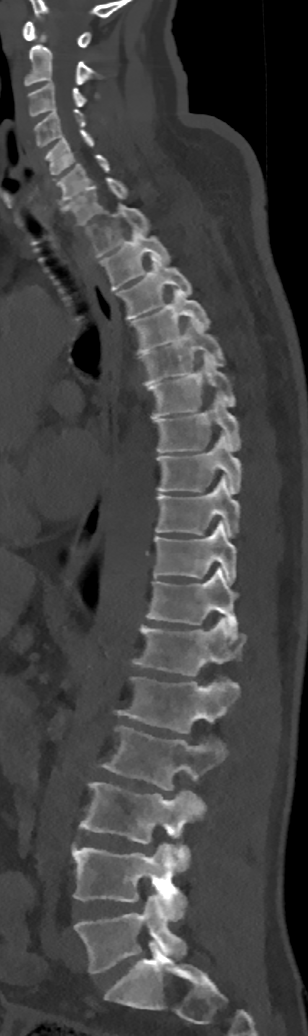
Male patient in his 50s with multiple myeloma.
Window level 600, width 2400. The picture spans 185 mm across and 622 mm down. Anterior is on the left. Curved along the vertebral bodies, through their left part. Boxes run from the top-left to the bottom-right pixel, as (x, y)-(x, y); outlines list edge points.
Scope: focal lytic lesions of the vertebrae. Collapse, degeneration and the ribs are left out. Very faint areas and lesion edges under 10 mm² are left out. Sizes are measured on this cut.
Sagittal CT reformat of the spine, virtual monoenergetic reconstruction at 40 keV; non-contrast, dual-layer spectral CT.
Levels shown: C1 to L5.
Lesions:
Focal lytic lesion, 11 x 8 mm, seen as 2 separate areas, of which the first was measured, (98, 214)-(113, 226) and (93, 229)-(102, 249).
Focal lytic lesion, 8 x 4 mm, at (171, 355)-(178, 366).
Focal lytic lesion, 7 x 5 mm, at (217, 593)-(227, 600).
Focal lytic lesion, 15 x 6 mm, at (115, 794)-(130, 815).